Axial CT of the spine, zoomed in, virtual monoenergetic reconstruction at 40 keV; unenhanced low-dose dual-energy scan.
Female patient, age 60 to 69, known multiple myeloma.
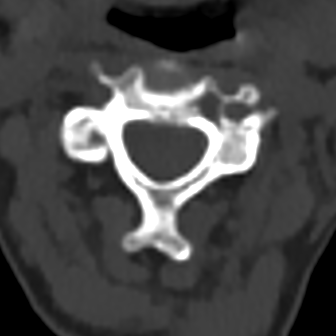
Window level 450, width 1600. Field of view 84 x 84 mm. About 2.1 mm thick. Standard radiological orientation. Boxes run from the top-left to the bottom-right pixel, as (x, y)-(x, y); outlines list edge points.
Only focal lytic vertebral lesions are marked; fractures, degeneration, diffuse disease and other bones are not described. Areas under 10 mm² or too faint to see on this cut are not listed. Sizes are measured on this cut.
The slice lies in the cervical spine.
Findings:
Osteolytic lesion, 8 mm, at (197, 91)-(219, 121).
In all, one osteolytic lesion on this image.